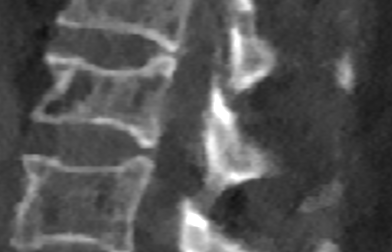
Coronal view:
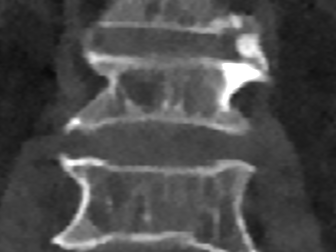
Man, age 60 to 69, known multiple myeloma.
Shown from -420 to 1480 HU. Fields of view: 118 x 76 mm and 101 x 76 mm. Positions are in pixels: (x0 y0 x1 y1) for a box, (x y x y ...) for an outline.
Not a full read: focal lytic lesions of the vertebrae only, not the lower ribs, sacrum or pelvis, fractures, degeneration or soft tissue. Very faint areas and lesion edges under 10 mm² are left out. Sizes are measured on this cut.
Two enlarged CT reformats of a vertebra, sagittal then coronal, monoenergetic 40 keV image; unenhanced low-dose dual-energy scan.
Thoracic and lumbar spine.
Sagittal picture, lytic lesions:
- Focal lytic lesion, 4 by 3 mm, at (166 22 175 35).
- Focal lytic lesion, 18 by 8 mm, outline (78 70 90 73 90 92 61 113 47 113 46 105 65 93).
- Focal lytic lesion, 12 by 4 mm, outline (157 78 159 81 154 89 147 88 143 91 142 103 135 110 134 95 140 88 140 83 151 82).
- Focal lytic lesion, 13 by 6 mm, at (43 189 62 233).
- Focal lytic lesion, 11 by 6 mm, at (95 178 113 213).
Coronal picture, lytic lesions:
- Focal lytic lesion, 5 by 4 mm, at (145 2 157 16).
- Focal lytic lesion, 18 by 13 mm, at (116 70 163 114).
- Focal lytic lesion, 8 by 4 mm, at (184 88 196 112).
- Focal lytic lesion, 10 by 6 mm, seen as 2 separate areas, of which the first was measured, (86 202 111 230) and (109 176 124 206).
- Focal lytic lesion, partly visible, seen as 2 separate areas, (216 196 247 251) and (197 216 212 241).
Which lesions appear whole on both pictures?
The lesion at (46 70 90 113) (sagittal) is the one at (116 70 163 114) (coronal): 13 mm front to back, 14 mm side to side, 13 mm tall.